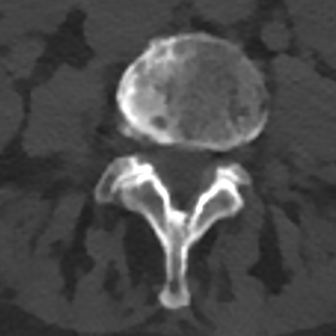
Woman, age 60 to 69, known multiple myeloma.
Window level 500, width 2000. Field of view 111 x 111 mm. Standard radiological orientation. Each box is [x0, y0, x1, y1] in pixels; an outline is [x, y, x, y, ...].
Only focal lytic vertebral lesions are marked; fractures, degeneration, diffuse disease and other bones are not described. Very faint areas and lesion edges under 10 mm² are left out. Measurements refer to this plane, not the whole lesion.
Axial CT slice, enlarged on the vertebra, virtual monoenergetic reconstruction at 40 keV; non-contrast, dual-layer spectral CT.
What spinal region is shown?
The slice lies in the lumbar spine.
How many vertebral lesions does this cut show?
Four lytic lesions.
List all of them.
- 0.5 x 0.4 cm lytic lesion, at [152, 116, 166, 127].
- 1.0 x 0.8 cm lytic lesion, outline [184, 110, 193, 110, 198, 116, 207, 120, 204, 126, 200, 121, 196, 123, 195, 129, 191, 131, 192, 138, 190, 139, 185, 138, 184, 129, 179, 126, 180, 119, 189, 117, 184, 114].
- 0.9 x 0.7 cm lytic lesion, at [227, 98, 249, 124].
- 0.5 x 0.3 cm lytic lesion, at [259, 99, 269, 112].